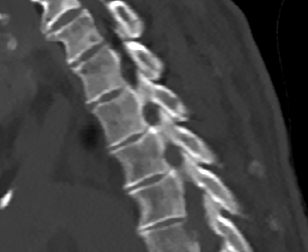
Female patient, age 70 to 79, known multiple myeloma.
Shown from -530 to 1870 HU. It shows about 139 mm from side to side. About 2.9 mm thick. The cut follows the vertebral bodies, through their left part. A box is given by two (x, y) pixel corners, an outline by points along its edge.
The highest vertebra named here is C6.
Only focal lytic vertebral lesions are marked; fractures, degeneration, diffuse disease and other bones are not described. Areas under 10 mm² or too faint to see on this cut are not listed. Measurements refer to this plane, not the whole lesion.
Spine CT, sagittal reformat, 40 keV virtual monoenergetic image; low-dose technique without contrast.
The image shows C6 to T5.
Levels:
C6: (32, 0)-(80, 31); C7: (49, 0)-(141, 63); T1: (72, 42)-(163, 103); T2: (92, 73)-(184, 146); T3: (111, 111)-(212, 186); T4: (129, 154)-(236, 229); T5: (142, 196)-(250, 251)
Findings:
| Label | Size on this cut | Position |
|---|---|---|
| osteolytic lesion | 4 x 3 mm | (133, 165)-(140, 173) |
| osteolytic lesion | 6 x 4 mm | (183, 224)-(193, 236) |